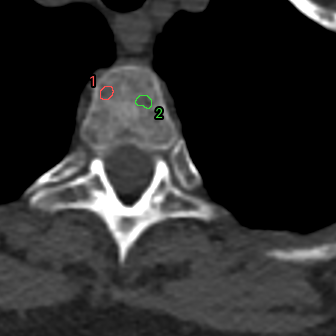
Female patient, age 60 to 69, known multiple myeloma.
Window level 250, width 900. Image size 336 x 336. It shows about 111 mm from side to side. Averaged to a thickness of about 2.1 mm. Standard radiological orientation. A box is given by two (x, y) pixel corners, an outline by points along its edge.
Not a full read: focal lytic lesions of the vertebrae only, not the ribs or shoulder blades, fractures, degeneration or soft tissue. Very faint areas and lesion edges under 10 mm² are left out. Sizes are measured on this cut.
Spine CT, axial close-up, conventional reconstruction; low-dose technique without contrast.
Thoracic spine.
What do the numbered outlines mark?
1. 5 x 3 mm focal osteolytic lesion, at (101, 87)-(112, 98).
2. 5 x 4 mm focal osteolytic lesion, at (136, 96)-(150, 107).